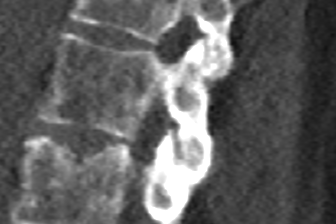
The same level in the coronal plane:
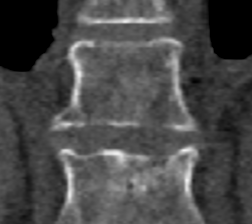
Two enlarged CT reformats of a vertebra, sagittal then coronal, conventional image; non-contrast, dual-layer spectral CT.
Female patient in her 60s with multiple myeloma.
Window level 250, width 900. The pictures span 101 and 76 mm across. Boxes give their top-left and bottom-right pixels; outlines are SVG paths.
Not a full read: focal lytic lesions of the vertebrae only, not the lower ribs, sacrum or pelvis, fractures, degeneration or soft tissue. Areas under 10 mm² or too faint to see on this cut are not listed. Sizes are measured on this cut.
The pictures show the thoracic and lumbar spine.
Centered on T12. Neighbors in view: T11 and L1.
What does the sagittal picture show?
[{"label": "osteolytic lesion", "size": "9 mm", "location": "x1=58 y1=96 x2=86 y2=121", "density": "mean about 40 HU"},
{"label": "osteolytic lesion", "size": "10 mm", "location": "x1=67 y1=50 x2=98 y2=68"},
{"label": "osteolytic lesion", "size": "6 mm", "location": "x1=35 y1=160 x2=50 y2=179"}]
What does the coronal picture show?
[{"label": "osteolytic lesion", "size": "partly visible", "location": "x1=101 y1=0 x2=116 y2=15"},
{"label": "osteolytic lesion", "size": "5 mm", "location": "x1=146 y1=57 x2=161 y2=73"},
{"label": "osteolytic lesion", "size": "8 mm", "location": "x1=149 y1=96 x2=168 y2=122"},
{"label": "osteolytic lesion", "size": "partly visible", "location": "x1=79 y1=206 x2=94 y2=223"}]
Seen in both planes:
The lesion at x1=58 y1=96 x2=86 y2=121 (sagittal) is the one at x1=149 y1=96 x2=168 y2=122 (coronal): 8 mm front to back, 6 mm side to side, 8 mm tall.
The lesion at x1=67 y1=50 x2=98 y2=68 (sagittal) is the one at x1=146 y1=57 x2=161 y2=73 (coronal): 9 mm front to back, 5 mm side to side, 6 mm tall.